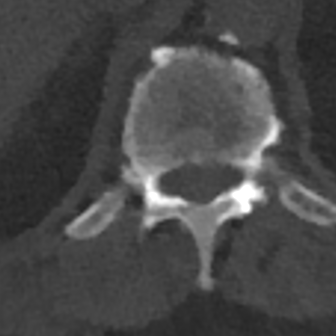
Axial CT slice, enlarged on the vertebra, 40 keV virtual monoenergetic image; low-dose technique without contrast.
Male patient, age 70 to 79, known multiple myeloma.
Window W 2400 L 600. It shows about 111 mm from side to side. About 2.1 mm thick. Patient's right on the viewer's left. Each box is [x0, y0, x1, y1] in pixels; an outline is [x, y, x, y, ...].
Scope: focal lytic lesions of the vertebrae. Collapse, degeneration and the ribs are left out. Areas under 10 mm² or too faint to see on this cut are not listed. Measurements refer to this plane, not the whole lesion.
Thoracic spine.
Vertebra: [122, 47, 281, 286].
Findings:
No focal lytic lesion is marked on this image.